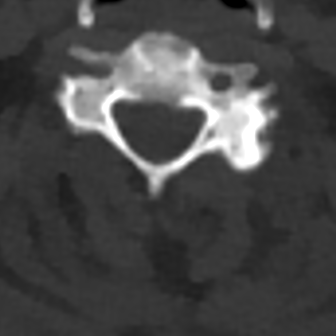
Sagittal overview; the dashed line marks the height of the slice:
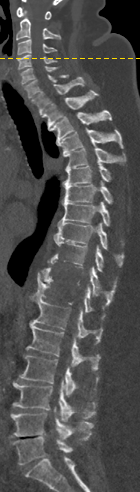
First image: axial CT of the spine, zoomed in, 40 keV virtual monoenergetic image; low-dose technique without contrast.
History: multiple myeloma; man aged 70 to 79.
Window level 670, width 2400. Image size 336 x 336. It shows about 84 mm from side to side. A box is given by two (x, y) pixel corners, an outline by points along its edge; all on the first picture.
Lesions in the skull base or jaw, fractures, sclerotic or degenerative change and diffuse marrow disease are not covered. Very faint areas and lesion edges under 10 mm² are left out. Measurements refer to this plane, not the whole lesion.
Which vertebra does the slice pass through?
The slice passes through C4.
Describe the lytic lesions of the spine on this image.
No lytic lesion is recorded on this cut.